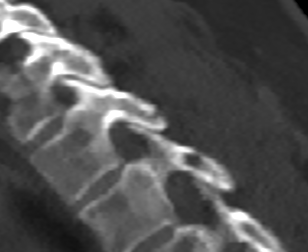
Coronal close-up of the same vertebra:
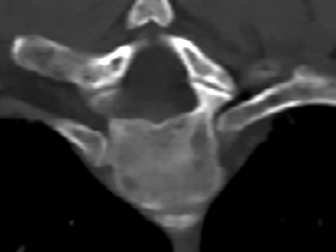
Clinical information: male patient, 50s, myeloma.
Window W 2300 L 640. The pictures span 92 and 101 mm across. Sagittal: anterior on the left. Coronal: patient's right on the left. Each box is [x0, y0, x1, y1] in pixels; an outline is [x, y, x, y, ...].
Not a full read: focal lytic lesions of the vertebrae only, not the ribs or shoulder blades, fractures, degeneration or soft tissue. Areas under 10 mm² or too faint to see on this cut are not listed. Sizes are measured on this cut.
Spine CT, one level in sagittal and coronal reformats, monoenergetic 40 keV image; unenhanced low-dose dual-energy scan.
Cervical and thoracic spine.
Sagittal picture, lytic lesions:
14 x 12 mm osteolytic lesion, outline [76, 124, 91, 135, 88, 144, 76, 153, 88, 166, 87, 169, 74, 167, 69, 156, 60, 157, 50, 152, 51, 147, 58, 146, 72, 133]. 9 x 6 mm osteolytic lesion, seen as 2 separate areas, of which the first was measured, [99, 193, 127, 211] and [112, 239, 124, 251]. Partly visible osteolytic lesion, at [174, 238, 192, 251].
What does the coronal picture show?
Osteolytic lesion, 13 x 5 mm, at [191, 126, 207, 170].
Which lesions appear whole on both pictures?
Sagittal [50, 124, 91, 169] matches coronal [191, 126, 207, 170].